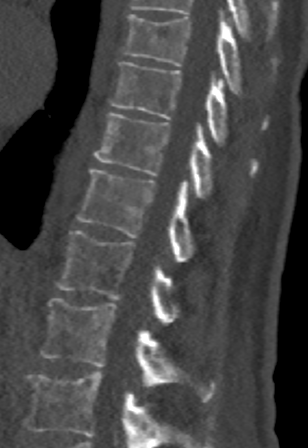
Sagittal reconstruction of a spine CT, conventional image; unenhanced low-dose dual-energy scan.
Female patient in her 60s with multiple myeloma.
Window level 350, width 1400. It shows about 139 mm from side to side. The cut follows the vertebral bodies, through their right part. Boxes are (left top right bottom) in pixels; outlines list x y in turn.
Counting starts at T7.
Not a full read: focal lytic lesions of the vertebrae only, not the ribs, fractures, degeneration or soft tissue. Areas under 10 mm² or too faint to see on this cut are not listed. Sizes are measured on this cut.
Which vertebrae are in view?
Levels shown: T7 to L2.
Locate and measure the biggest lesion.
17 x 7 mm focal lytic lesion, outline (54 304 74 313 89 312 89 318 83 325 74 324 63 312 56 312 53 306).
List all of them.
- 6 x 5 mm focal lytic lesion, at (156 27 167 37).
- 7 x 4 mm focal lytic lesion, at (158 95 167 109).
- 11 x 8 mm focal lytic lesion, at (97 267 117 289).
- 17 x 7 mm focal lytic lesion, outline (54 304 74 313 89 312 89 318 83 325 74 324 63 312 56 312 53 306).